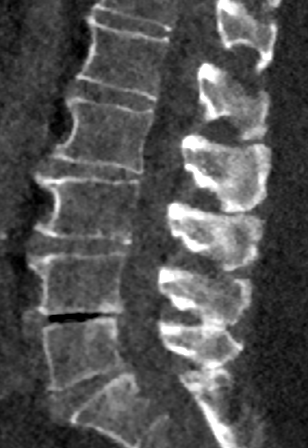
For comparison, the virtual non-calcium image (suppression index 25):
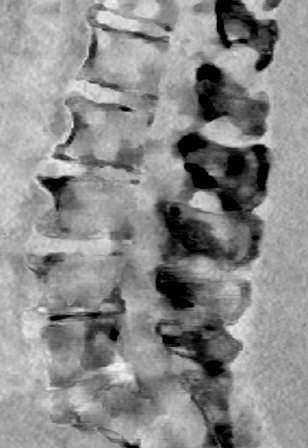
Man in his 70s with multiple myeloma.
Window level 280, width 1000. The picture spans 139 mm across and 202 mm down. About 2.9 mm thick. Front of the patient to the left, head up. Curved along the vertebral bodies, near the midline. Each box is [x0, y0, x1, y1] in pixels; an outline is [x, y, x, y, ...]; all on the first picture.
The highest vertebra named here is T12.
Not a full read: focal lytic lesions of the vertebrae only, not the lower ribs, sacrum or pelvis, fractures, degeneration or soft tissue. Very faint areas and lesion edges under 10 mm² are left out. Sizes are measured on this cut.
Top picture: sagittal reconstruction of a spine CT, standard (polyenergetic) image; non-contrast, dual-layer spectral CT.
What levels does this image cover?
Vertebrae in view: T12 to L5.
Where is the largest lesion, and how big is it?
Partly shown osteolytic lesion, at [135, 0, 159, 17].